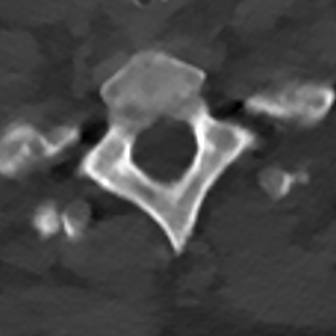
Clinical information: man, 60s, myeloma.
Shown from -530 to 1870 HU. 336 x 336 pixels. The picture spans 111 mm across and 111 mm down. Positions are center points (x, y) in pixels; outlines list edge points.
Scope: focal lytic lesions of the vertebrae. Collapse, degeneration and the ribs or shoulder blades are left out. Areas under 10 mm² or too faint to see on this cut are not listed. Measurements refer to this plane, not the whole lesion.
Spine CT, axial close-up, 40 keV virtual monoenergetic image; low-dose, no contrast.
The slice lies in the cervical and thoracic spine.
Findings:
No focal lytic lesion is marked on this image.